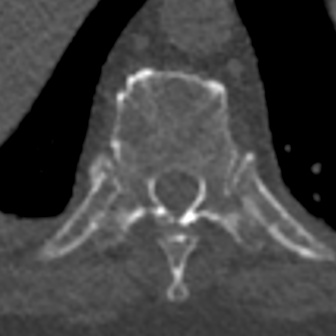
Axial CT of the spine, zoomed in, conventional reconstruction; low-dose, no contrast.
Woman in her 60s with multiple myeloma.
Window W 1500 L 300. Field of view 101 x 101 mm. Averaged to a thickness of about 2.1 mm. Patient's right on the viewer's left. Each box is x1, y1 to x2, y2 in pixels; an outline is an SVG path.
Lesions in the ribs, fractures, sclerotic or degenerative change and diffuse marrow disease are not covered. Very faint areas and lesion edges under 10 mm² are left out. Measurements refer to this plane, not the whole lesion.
The slice lies in the thoracic spine.
The vertebra's cross-section is at x1=95 y1=68 x2=263 y2=250.
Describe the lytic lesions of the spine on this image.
Focal lytic lesion, 15 mm, seen as 2 separate areas, of which the first was measured, outline M168 78H175L201 91L188 111H172L168 105L156 101L158 95L152 91V85Z and outline M128 103L144 116L150 129V133L140 143H131L120 135V114Z.